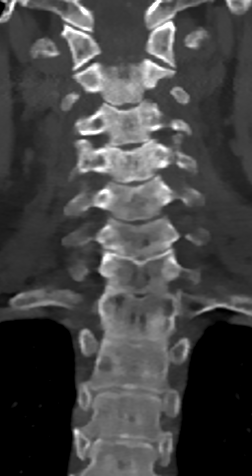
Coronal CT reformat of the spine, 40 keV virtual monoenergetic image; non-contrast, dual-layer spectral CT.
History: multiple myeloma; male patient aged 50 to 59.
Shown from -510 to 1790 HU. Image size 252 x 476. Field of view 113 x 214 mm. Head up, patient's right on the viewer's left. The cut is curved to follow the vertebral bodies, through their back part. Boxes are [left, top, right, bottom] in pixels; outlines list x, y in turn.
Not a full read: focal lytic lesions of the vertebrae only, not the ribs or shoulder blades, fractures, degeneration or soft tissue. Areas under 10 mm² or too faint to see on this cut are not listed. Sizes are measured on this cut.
The image shows C1 to T4.
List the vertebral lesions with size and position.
7 x 3 mm focal osteolytic lesion, at [116, 296, 123, 310]. Focal osteolytic lesion, 8 x 4 mm, at [164, 300, 173, 315]. Focal osteolytic lesion, 7 x 6 mm, at [99, 357, 111, 371].
Summary: three focal osteolytic lesions.